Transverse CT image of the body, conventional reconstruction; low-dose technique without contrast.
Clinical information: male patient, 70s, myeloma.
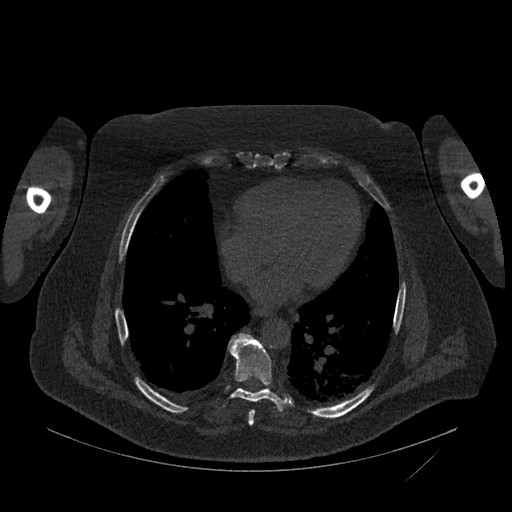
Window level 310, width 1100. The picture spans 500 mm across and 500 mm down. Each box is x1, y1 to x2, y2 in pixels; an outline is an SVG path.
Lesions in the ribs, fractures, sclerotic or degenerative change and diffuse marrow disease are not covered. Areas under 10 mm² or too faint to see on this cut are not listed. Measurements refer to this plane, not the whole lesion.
Region: thoracic spine.
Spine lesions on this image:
| Label | Size on this cut | Position |
|---|---|---|
| osteolytic lesion | 17 x 10 mm, attenuation near 60 HU | x1=239 y1=347 x2=255 y2=357 |